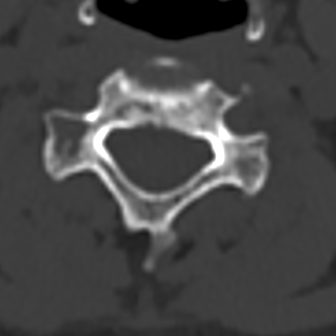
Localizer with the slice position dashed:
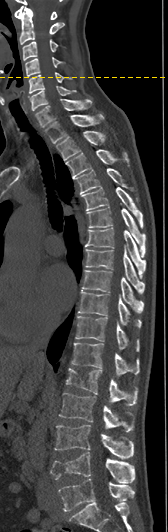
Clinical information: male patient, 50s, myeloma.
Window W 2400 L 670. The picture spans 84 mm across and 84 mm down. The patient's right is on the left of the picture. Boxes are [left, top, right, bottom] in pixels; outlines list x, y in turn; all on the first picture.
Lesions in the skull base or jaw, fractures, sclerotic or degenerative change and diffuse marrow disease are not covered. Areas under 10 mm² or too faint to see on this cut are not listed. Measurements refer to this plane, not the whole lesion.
Top picture: axial CT of the spine, zoomed in, 40 keV virtual monoenergetic image; non-contrast, dual-layer spectral CT.
Level: C5.
The vertebra's cross-section is at [42, 73, 269, 245].
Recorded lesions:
[{"label": "focal lytic lesion", "size": "11 x 8 mm", "location": "[53, 117, 85, 155]"}]